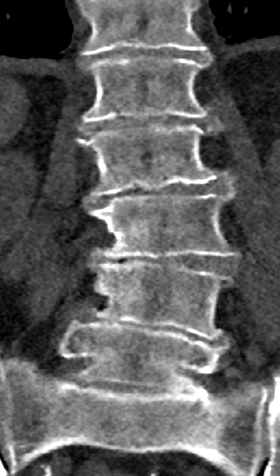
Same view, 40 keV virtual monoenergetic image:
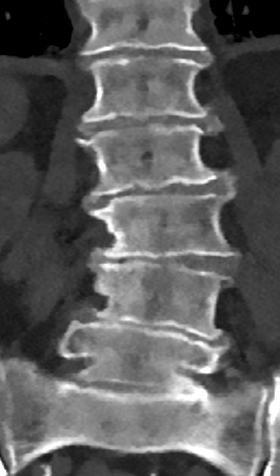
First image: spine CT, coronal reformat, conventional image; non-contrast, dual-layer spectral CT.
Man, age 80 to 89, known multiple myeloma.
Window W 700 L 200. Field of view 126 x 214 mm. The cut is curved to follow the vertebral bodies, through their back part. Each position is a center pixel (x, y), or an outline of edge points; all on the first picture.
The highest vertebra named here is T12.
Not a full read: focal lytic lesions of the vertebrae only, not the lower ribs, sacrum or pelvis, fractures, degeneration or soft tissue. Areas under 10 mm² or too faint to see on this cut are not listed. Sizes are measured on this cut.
Levels shown: T12 to L5.
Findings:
No focal lytic lesion is marked on this image.